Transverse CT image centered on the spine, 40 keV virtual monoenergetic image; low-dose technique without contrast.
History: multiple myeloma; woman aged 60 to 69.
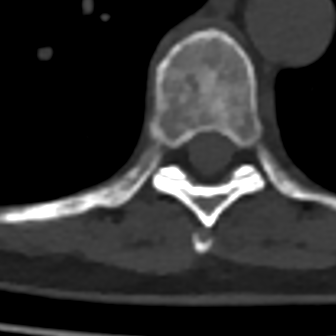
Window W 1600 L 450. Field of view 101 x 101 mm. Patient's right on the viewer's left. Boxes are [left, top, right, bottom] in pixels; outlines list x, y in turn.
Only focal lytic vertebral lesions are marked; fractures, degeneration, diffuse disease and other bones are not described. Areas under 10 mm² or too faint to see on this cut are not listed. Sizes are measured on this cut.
The slice lies in the thoracic spine.
Levels in the slice: T7 and T8.
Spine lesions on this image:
Focal lytic lesion, 6 mm, at [186, 74, 198, 92].
Focal lytic lesion, 8 mm, at [238, 113, 253, 138].